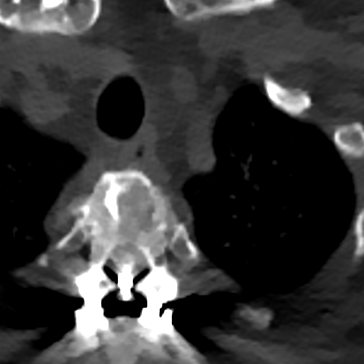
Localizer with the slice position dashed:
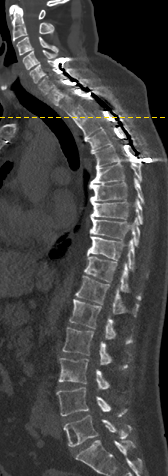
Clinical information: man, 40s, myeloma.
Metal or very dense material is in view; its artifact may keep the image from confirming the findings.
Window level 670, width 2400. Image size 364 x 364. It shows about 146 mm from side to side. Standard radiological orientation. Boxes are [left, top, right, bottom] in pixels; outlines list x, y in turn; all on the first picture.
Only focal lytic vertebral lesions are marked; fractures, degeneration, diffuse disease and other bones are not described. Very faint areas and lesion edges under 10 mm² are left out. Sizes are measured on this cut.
First image: transverse CT image centered on the spine, virtual monoenergetic reconstruction at 40 keV; low-dose, no contrast.
Levels in the slice: T2 and T3.
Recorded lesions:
No lytic lesion is recorded on this cut.